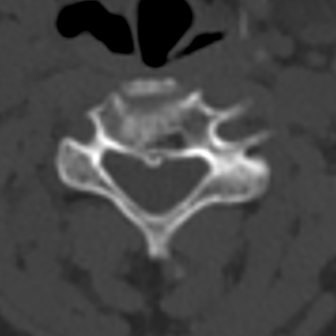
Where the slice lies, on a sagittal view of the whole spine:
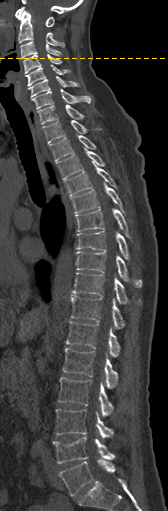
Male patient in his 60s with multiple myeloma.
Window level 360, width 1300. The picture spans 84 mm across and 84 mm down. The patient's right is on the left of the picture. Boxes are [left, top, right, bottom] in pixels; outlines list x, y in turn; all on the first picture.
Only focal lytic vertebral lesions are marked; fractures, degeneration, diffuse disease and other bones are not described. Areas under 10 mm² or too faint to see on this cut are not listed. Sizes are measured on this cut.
Top picture: axial CT slice, enlarged on the vertebra, monoenergetic 80 keV image; low-dose technique without contrast.
The slice cuts parts of C3 and C4.
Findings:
9 mm focal osteolytic lesion, in 2 parts (size of the first), [149, 134, 182, 148] and [183, 112, 207, 133].
Summary: one focal osteolytic lesion.